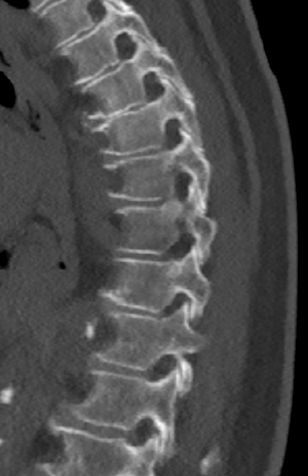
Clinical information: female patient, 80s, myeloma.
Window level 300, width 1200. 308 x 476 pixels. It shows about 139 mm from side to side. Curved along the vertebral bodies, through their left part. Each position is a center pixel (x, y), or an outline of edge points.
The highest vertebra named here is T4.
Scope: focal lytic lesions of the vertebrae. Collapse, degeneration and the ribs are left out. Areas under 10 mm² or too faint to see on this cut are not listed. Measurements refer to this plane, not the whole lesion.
Sagittal CT reformat of the spine, monoenergetic 80 keV image; non-contrast, dual-layer spectral CT.
Levels shown: T4 to L1.
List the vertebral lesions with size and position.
[{"label": "lytic lesion", "size": "8 mm", "location": "center (150, 281)"}]